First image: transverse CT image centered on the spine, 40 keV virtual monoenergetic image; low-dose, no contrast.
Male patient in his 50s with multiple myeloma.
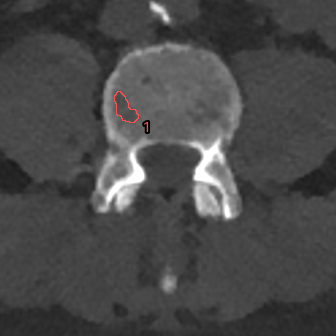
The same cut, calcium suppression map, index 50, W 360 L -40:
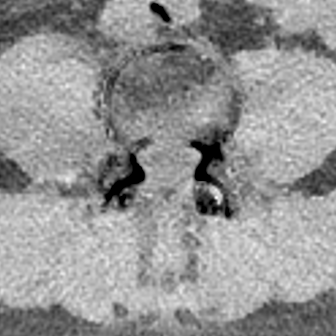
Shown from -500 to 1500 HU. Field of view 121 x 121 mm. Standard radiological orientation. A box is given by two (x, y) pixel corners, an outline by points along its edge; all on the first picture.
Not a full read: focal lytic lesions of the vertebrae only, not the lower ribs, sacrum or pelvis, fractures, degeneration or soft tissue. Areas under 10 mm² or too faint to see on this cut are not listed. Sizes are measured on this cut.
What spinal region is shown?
The slice lies in the lumbar spine.
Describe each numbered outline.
1. Focal osteolytic lesion, 1.2 x 0.6 cm, outline (118, 92) (124, 97) (127, 107) (135, 111) (137, 117) (133, 121) (123, 119) (117, 113) (115, 96).